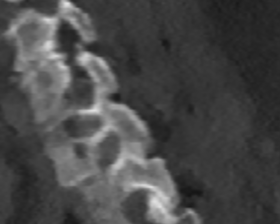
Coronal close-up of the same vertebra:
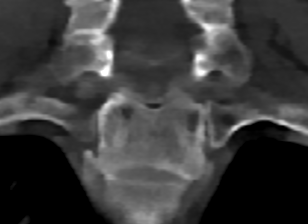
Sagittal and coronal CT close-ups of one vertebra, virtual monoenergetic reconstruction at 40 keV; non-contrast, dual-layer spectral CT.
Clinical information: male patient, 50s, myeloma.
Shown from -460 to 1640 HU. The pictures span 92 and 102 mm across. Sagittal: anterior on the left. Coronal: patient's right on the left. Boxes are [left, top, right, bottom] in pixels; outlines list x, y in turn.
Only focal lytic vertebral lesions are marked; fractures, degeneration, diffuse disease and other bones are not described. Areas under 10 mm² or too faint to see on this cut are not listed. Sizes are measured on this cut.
The pictures show the cervical and thoracic spine.
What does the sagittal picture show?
[{"label": "focal osteolytic lesion", "size": "10 x 6 mm", "location": "[64, 117, 91, 138]"}]
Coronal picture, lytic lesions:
[{"label": "focal osteolytic lesion", "size": "6 x 4 mm", "location": "[121, 106, 133, 123]"},
{"label": "focal osteolytic lesion", "size": "7 x 4 mm", "location": "[187, 111, 198, 131]"}]
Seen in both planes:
The lesion at [64, 117, 91, 138] (sagittal) is the one at [187, 111, 198, 131] (coronal): 9 mm front to back, 4 mm side to side, 7 mm tall.